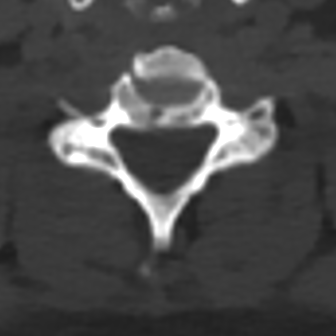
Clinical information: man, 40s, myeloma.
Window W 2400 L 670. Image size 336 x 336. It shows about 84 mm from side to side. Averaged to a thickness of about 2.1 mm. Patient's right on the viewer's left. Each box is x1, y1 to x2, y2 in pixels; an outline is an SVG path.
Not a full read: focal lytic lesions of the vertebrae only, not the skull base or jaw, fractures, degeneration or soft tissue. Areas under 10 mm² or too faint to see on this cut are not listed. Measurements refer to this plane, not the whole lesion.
Spine CT, axial close-up, virtual monoenergetic reconstruction at 40 keV; unenhanced low-dose dual-energy scan.
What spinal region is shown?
Region: cervical spine.
The vertebra's cross-section is at x1=48 y1=73 x2=278 y2=244.
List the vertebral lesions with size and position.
No lytic lesion was outlined on this cut.